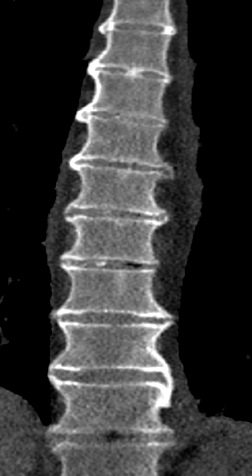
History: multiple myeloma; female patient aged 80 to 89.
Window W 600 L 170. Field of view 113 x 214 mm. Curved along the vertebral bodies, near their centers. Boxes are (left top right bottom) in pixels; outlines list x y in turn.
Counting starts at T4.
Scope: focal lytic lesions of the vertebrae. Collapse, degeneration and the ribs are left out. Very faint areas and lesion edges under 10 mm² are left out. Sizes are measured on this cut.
Spine CT, coronal reformat, virtual monoenergetic reconstruction at 120 keV; unenhanced low-dose dual-energy scan.
Vertebrae in view: T4 to L1.
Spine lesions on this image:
No focal lytic lesion is marked on this image.